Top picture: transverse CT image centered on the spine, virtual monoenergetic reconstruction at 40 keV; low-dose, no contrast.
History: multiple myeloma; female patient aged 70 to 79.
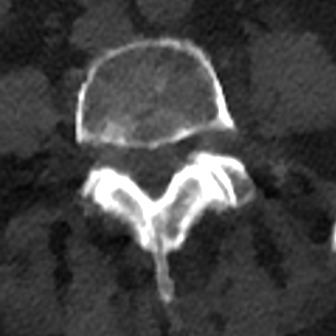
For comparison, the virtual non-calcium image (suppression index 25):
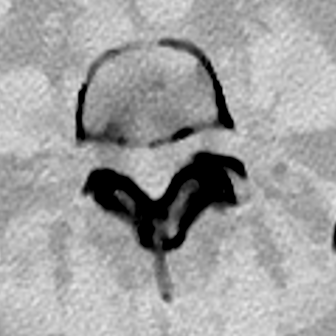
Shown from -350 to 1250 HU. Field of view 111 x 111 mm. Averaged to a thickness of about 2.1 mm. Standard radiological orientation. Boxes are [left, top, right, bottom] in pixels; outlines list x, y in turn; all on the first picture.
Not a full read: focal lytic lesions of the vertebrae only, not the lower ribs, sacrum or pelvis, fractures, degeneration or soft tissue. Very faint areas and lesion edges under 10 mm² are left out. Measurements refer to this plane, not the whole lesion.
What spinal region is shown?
The slice lies in the lumbar spine.
The slice cuts parts of L4 and L5.
Vertebra: [76, 39, 232, 299].
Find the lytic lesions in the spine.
- 0.7 x 0.6 cm osteolytic lesion, at [141, 124, 162, 141].